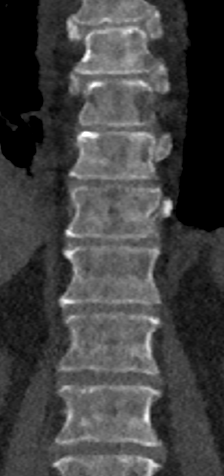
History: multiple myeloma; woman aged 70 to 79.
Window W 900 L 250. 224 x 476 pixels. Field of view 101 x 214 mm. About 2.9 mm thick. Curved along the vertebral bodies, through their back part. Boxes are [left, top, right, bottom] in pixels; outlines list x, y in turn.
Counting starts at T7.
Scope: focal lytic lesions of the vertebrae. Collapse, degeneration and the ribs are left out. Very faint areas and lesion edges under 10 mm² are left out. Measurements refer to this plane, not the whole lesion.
Coronal CT reformat of the spine, virtual monoenergetic reconstruction at 80 keV; low-dose technique without contrast.
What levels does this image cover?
The image shows T7 to L3.
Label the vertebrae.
T7: [74, 0, 148, 23]
T8: [75, 26, 156, 74]
T9: [79, 80, 154, 125]
T10: [70, 132, 154, 179]
T11: [66, 187, 161, 238]
T12: [60, 246, 159, 304]
L1: [58, 313, 158, 373]
L2: [55, 385, 160, 445]
L3: [53, 456, 159, 475]
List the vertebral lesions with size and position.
- 6 x 4 mm focal osteolytic lesion, at [86, 95, 96, 106].
- 13 x 7 mm focal osteolytic lesion, at [134, 91, 150, 119].
- 8 x 4 mm focal osteolytic lesion, at [140, 144, 149, 161].
- 6 x 3 mm focal osteolytic lesion, at [81, 201, 91, 212].
- 10 x 7 mm focal osteolytic lesion, at [132, 259, 149, 279].
- Partly shown focal osteolytic lesion, at [67, 464, 88, 475].